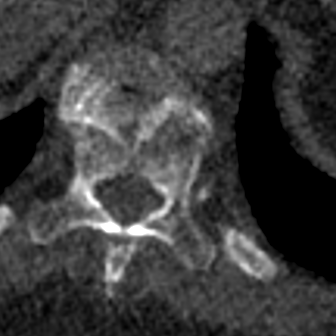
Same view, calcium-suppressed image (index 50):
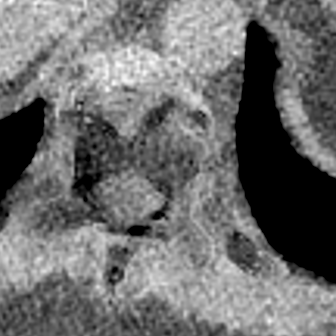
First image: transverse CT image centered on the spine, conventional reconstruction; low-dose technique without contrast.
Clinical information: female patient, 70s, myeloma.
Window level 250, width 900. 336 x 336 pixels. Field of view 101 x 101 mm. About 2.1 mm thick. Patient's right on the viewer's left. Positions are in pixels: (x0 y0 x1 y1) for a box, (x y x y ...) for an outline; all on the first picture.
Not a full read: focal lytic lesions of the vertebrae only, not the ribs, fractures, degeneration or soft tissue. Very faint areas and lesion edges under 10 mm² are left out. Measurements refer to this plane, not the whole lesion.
Region: thoracic spine.
Recorded lesions:
[{"label": "lytic lesion", "size": "0.8 x 0.4 cm", "location": "(175 130 198 150)"}]